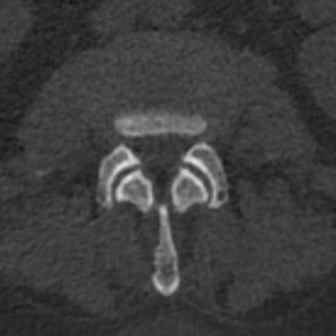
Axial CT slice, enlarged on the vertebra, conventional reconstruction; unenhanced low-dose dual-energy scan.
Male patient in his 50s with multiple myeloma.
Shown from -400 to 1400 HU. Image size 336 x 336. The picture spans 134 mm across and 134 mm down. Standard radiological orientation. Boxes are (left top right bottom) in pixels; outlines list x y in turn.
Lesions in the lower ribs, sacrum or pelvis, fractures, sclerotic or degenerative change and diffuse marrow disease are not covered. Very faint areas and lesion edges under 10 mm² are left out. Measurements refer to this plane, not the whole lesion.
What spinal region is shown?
Region: lumbar spine.
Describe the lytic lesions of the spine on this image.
No focal lytic lesion is marked on this image.